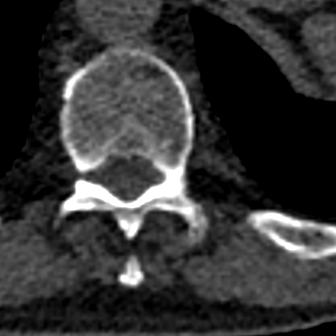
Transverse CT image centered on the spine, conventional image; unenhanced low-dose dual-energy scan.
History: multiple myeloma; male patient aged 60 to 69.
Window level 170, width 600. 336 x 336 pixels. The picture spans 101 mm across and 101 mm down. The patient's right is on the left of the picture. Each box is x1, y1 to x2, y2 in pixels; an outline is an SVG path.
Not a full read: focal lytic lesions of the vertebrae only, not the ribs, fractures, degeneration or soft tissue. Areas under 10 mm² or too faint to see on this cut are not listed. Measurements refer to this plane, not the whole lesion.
The slice lies in the thoracic spine.
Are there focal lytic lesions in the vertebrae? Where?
8 mm osteolytic lesion, at x1=137 y1=63 x2=161 y2=77.
In all, one osteolytic lesion on this image.